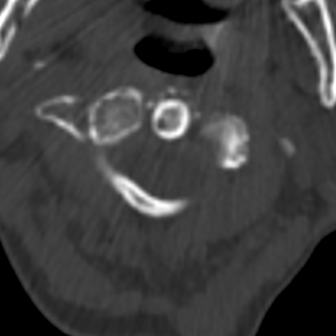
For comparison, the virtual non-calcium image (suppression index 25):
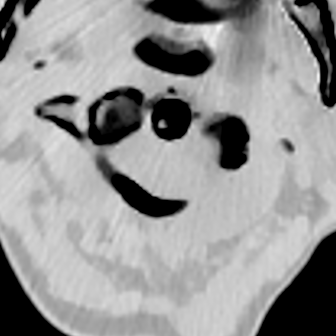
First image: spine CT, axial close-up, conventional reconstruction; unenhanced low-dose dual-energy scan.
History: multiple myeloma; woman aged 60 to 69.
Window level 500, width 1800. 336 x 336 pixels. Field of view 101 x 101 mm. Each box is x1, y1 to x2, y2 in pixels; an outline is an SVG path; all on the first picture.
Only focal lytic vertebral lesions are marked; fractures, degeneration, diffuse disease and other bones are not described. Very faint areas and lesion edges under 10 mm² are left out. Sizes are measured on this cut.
Levels in the slice: C1 and C2.
C1 lies at x1=34 y1=86 x2=294 y2=215.
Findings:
No focal lytic lesion is marked on this image.